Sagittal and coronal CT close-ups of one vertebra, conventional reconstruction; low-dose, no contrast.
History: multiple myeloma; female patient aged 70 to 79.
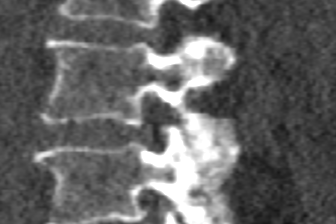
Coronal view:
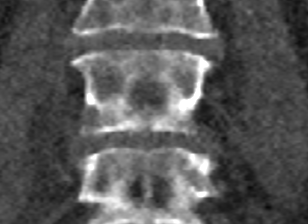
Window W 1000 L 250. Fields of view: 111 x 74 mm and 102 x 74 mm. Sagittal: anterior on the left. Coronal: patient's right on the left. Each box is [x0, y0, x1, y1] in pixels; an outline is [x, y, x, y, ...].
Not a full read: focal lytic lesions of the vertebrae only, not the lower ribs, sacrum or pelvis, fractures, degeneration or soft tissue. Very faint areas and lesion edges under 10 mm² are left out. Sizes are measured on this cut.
Lumbar spine.
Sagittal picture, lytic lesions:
Partly shown focal lytic lesion, at [117, 0, 141, 20]; mean about 60 HU.
14 by 11 mm focal lytic lesion, outline [134, 53, 140, 54, 143, 58, 140, 66, 142, 68, 150, 66, 150, 72, 154, 76, 149, 79, 144, 78, 142, 83, 136, 85, 133, 90, 127, 87, 116, 87, 116, 82, 132, 75, 129, 65, 120, 64, 123, 57]; mean about 100 HU.
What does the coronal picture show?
- Partly shown focal lytic lesion, at [94, 0, 109, 27].
- 13 by 9 mm focal lytic lesion, at [91, 61, 120, 98]; mean about 90 HU.
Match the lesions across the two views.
The lesion at [115, 53, 154, 90] (sagittal) is the one at [91, 61, 120, 98] (coronal): 13 mm front to back, 10 mm side to side, 12 mm tall.